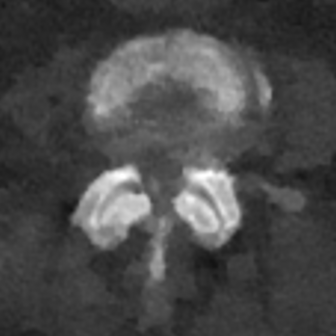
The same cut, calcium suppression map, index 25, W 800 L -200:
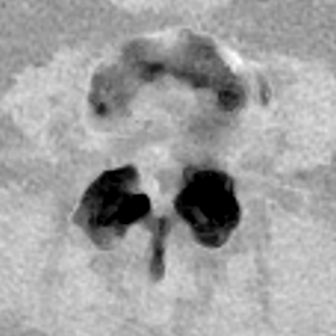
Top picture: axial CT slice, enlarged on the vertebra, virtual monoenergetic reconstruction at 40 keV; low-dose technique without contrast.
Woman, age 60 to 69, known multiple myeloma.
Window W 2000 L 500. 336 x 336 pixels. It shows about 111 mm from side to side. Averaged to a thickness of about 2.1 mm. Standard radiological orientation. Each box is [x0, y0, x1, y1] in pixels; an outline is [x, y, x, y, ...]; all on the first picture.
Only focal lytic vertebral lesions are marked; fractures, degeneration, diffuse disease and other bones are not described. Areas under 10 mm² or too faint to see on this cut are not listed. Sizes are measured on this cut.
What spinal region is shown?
Lumbar spine.
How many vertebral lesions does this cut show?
No focal lytic lesion is marked on this image.